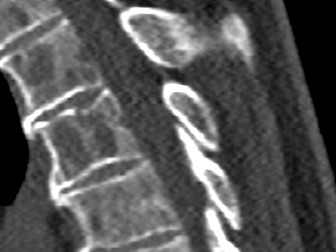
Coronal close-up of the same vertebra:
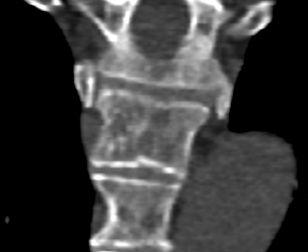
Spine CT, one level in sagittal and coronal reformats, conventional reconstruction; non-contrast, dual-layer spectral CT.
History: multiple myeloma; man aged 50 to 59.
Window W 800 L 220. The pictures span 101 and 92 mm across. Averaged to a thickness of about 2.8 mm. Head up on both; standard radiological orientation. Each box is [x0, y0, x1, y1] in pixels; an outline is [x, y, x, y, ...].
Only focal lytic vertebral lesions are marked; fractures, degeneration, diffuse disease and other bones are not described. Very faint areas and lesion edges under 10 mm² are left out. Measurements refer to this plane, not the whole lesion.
The pictures show the thoracic spine.
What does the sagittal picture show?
[{"label": "osteolytic lesion", "size": "0.7 x 0.4 cm", "location": "[9, 5, 27, 24]"},
{"label": "osteolytic lesion", "size": "1.1 x 0.7 cm", "location": "outline [34, 50, 42, 50, 51, 62, 51, 77, 36, 85, 28, 82, 31, 52]"},
{"label": "osteolytic lesion", "size": "0.9 x 0.5 cm", "location": "outline [69, 68, 88, 68, 94, 72, 94, 78, 86, 79, 81, 74, 75, 84, 68, 84, 65, 76]"},
{"label": "osteolytic lesion", "size": "1.7 x 1.0 cm", "location": "in 2 parts (size of the first), outline [59, 122, 66, 122, 75, 128, 85, 149, 91, 153, 91, 162, 70, 178, 65, 176, 58, 160, 58, 148, 52, 143, 52, 129] and outline [90, 114, 103, 114, 104, 124, 113, 133, 119, 147, 113, 156, 99, 156, 98, 146, 92, 137, 92, 129, 80, 125, 80, 117]"},
{"label": "osteolytic lesion", "size": "0.4 x 0.2 cm", "location": "[92, 217, 100, 231]"}]
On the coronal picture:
[{"label": "osteolytic lesion", "size": "1.6 x 0.6 cm", "location": "in 4 parts (size of the first), outline [162, 109, 168, 111, 168, 121, 160, 123, 156, 128, 149, 156, 139, 154, 138, 137, 150, 128, 151, 114], outline [121, 100, 134, 105, 134, 119, 125, 127, 124, 134, 110, 138, 111, 124, 114, 114, 120, 110], [114, 133, 134, 160] and [160, 138, 171, 165]"},
{"label": "osteolytic lesion", "size": "0.4 x 0.3 cm", "location": "[120, 207, 131, 218]"},
{"label": "osteolytic lesion", "size": "0.7 x 0.5 cm", "location": "outline [151, 211, 162, 221, 156, 228, 149, 227, 145, 230, 138, 222, 144, 218, 146, 212]"}]
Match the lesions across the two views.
Sagittal [92, 217, 100, 231] matches coronal [138, 211, 162, 230]; AP 2 mm, transverse 7 mm, craniocaudal 6 mm.